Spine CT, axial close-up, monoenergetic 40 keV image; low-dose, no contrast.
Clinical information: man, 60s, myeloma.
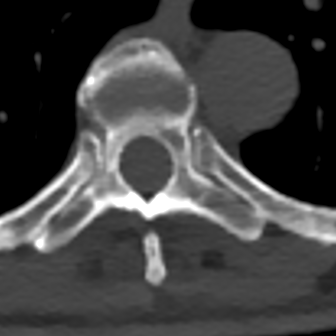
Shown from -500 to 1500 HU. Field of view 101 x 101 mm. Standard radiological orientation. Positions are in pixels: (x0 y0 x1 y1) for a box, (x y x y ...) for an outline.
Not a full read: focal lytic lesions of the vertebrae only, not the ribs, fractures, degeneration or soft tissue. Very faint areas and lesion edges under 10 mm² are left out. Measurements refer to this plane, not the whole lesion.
The slice lies in the thoracic spine.
Vertebra: (35 102 262 251).
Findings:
Osteolytic lesion, 0.8 x 0.4 cm, at (162 129 183 148).